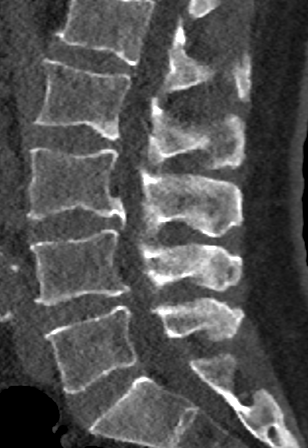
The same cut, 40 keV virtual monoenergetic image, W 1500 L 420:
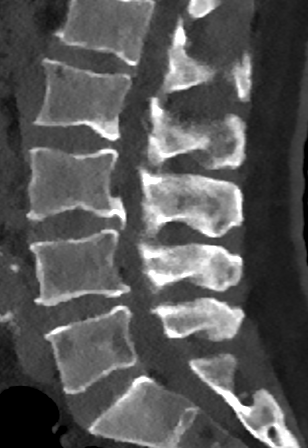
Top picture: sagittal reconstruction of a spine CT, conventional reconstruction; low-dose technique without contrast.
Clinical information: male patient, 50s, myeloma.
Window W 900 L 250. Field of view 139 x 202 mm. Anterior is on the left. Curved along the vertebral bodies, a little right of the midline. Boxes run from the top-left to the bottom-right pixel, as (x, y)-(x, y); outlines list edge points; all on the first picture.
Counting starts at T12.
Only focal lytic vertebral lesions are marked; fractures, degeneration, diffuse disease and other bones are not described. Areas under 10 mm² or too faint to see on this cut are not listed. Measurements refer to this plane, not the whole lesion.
Levels shown: T12 to L5.
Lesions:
- Osteolytic lesion, 1.0 x 0.6 cm, at (58, 336)-(72, 357).
- Osteolytic lesion, 1.2 x 0.5 cm, at (113, 335)-(131, 355).